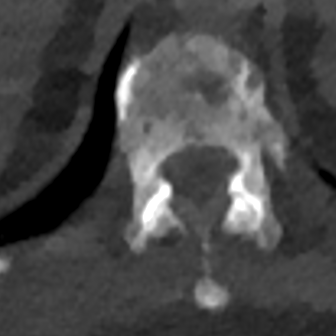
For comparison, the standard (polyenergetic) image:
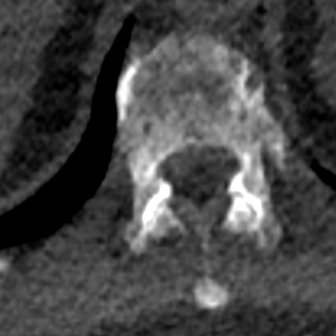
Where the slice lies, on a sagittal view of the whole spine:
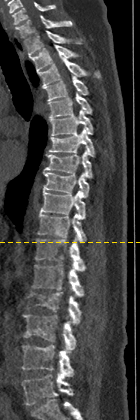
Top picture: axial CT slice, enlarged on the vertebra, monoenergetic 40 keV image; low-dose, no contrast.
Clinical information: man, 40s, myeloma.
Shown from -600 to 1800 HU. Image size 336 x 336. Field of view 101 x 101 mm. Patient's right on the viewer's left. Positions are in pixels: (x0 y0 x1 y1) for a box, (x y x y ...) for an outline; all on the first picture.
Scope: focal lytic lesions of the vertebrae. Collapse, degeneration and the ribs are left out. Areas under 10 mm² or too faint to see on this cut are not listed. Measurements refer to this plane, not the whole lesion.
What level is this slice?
The slice cuts parts of T11 and T12.
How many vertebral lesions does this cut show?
One focal osteolytic lesion.
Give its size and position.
- 6 x 4 mm focal osteolytic lesion, at (247 71 262 88).